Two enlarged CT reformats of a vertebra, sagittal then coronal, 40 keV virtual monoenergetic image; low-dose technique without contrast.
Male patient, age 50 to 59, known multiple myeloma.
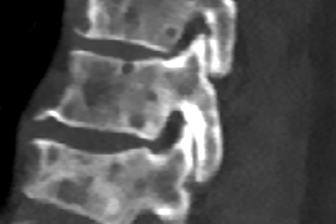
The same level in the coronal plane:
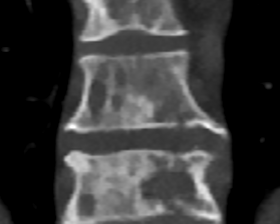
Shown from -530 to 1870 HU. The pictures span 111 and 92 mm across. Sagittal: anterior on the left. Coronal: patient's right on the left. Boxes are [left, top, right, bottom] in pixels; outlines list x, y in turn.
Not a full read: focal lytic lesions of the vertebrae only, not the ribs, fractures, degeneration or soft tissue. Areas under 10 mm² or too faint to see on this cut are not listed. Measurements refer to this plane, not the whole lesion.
Region: thoracic spine.
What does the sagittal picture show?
Lytic lesion, 0.6 x 0.3 cm, at [78, 15, 88, 31]. Lytic lesion, 1.0 x 0.4 cm, at [125, 7, 138, 36]. Lytic lesion, 1.6 x 1.1 cm, outline [96, 62, 114, 68, 105, 79, 112, 87, 115, 99, 109, 104, 88, 107, 82, 89, 91, 75, 90, 69]. 0.5 x 0.4 cm lytic lesion, at [131, 115, 142, 127]. 1.2 x 0.8 cm lytic lesion, outline [88, 178, 91, 180, 85, 188, 84, 203, 65, 202, 57, 196, 62, 181, 70, 180, 80, 183]. 1.4 x 0.8 cm lytic lesion, outline [158, 175, 174, 176, 170, 191, 177, 196, 175, 200, 165, 199, 151, 184, 137, 185, 140, 182, 151, 183].
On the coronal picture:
2.0 x 0.6 cm lytic lesion, outline [101, 63, 104, 63, 108, 72, 102, 80, 106, 95, 99, 109, 98, 121, 95, 122, 91, 119, 88, 95, 91, 92, 91, 82, 97, 75]. 0.7 x 0.4 cm lytic lesion, in 2 parts (size of the first), [115, 68, 126, 87] and [112, 96, 121, 107]. Lytic lesion, 1.3 x 0.7 cm, outline [173, 101, 179, 103, 176, 107, 177, 112, 192, 112, 193, 116, 179, 123, 177, 112, 172, 111, 169, 119, 162, 122, 155, 121, 157, 110, 160, 107, 169, 106]. 0.8 x 0.5 cm lytic lesion, outline [83, 194, 93, 197, 91, 215, 85, 216, 79, 211, 79, 197]. Lytic lesion, 2.0 x 1.4 cm, outline [157, 160, 166, 161, 164, 168, 172, 172, 185, 169, 194, 184, 194, 198, 199, 203, 187, 202, 182, 198, 170, 198, 165, 202, 159, 198, 145, 198, 141, 185, 159, 170].
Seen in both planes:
Sagittal [82, 62, 115, 107] matches coronal [88, 63, 108, 122]; AP 11 mm, transverse 7 mm, craniocaudal 20 mm.
Sagittal [57, 178, 91, 204] matches coronal [79, 194, 94, 216]; AP 11 mm, transverse 5 mm, craniocaudal 9 mm.